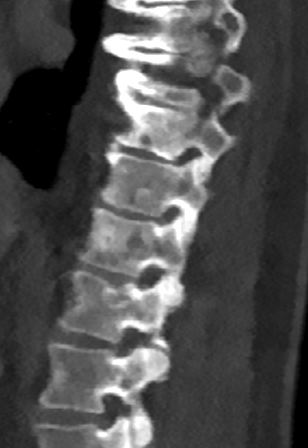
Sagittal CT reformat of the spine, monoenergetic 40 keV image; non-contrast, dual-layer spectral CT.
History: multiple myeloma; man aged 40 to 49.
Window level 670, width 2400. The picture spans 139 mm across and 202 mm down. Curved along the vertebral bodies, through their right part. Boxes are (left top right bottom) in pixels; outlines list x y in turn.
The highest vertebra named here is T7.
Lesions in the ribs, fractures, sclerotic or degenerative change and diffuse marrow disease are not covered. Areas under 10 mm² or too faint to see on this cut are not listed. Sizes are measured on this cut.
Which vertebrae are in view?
Vertebrae in view: T7 to L3.
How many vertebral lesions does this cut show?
Two focal lytic lesions.
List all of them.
Focal lytic lesion, 4 by 3 mm, at (142 136 149 143).
Focal lytic lesion, 10 by 6 mm, at (125 237 141 255).